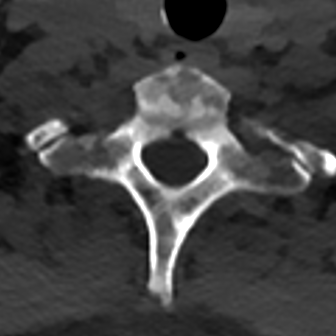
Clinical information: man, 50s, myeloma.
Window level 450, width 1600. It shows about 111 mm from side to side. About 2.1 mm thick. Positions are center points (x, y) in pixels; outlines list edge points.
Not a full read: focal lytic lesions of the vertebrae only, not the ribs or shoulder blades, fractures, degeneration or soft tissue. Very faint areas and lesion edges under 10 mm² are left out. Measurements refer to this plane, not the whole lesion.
Spine CT, axial close-up, monoenergetic 40 keV image; non-contrast, dual-layer spectral CT.
The slice lies in the cervical and thoracic spine.
Spine lesions on this image:
11 x 6 mm focal lytic lesion, at center (282, 176).
In all, one focal lytic lesion on this image.